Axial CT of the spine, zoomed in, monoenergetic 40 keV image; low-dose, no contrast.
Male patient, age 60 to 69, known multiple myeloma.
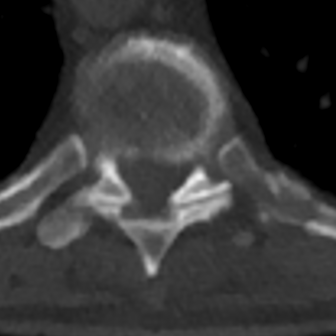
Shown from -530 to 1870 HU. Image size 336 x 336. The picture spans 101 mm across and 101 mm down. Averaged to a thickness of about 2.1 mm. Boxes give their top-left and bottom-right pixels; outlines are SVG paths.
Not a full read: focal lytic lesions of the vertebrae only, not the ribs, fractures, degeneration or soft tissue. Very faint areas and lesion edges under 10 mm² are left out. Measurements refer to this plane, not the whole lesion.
Region: thoracic spine.
The slice cuts parts of T9 and T10.
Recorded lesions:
No lytic lesion was outlined on this cut.